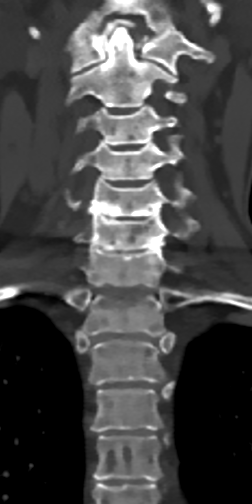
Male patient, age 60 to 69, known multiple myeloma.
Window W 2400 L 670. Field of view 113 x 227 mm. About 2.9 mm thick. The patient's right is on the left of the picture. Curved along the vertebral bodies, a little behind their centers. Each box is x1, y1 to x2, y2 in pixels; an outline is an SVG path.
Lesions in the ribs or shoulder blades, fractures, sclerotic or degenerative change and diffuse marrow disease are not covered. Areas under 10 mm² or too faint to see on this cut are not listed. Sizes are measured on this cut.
Coronal reconstruction of a spine CT, 40 keV virtual monoenergetic image; low-dose technique without contrast.
Levels shown: C1 to T5.
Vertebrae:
C1: x1=69 y1=21 x2=213 y2=73; C2: x1=68 y1=27 x2=186 y2=106; C3: x1=77 y1=105 x2=178 y2=145; C4: x1=75 y1=137 x2=182 y2=179; C5: x1=64 y1=176 x2=191 y2=215; C6: x1=74 y1=210 x2=198 y2=249; C7: x1=83 y1=245 x2=179 y2=286; T1: x1=84 y1=294 x2=165 y2=336; T2: x1=90 y1=339 x2=165 y2=384; T3: x1=91 y1=389 x2=163 y2=431; T4: x1=94 y1=436 x2=163 y2=480; T5: x1=92 y1=483 x2=160 y2=503
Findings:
[{"label": "focal lytic lesion", "size": "5 mm", "location": "x1=131 y1=228 x2=141 y2=233"},
{"label": "focal lytic lesion", "size": "10 mm", "location": "x1=107 y1=449 x2=115 y2=471"},
{"label": "focal lytic lesion", "size": "8 mm", "location": "x1=123 y1=445 x2=132 y2=463"}]